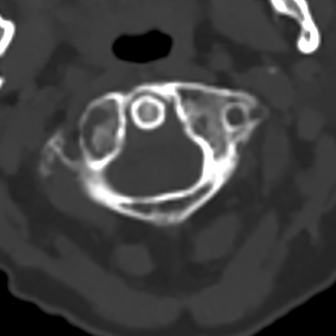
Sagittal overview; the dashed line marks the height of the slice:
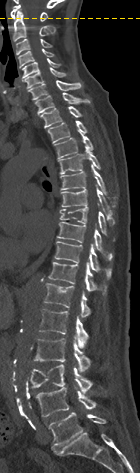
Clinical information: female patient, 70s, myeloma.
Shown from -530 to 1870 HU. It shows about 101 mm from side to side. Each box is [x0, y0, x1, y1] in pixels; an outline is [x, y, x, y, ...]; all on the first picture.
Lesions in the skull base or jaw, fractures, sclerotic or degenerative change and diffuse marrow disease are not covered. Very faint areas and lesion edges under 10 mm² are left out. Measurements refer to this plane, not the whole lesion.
Top picture: axial CT slice, enlarged on the vertebra, virtual monoenergetic reconstruction at 40 keV; low-dose, no contrast.
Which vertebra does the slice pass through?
The slice cuts parts of C1 and C2.
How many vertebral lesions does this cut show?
One lytic lesion.
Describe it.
- 1.2 x 0.6 cm lytic lesion, outline [94, 109, 110, 110, 111, 116, 92, 126, 87, 142, 83, 136, 83, 127].